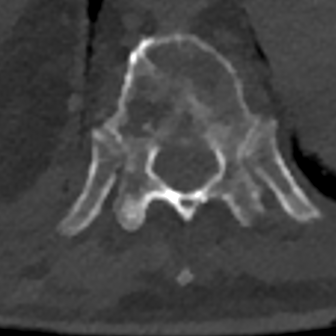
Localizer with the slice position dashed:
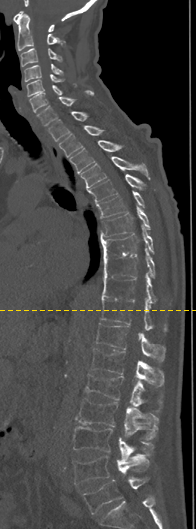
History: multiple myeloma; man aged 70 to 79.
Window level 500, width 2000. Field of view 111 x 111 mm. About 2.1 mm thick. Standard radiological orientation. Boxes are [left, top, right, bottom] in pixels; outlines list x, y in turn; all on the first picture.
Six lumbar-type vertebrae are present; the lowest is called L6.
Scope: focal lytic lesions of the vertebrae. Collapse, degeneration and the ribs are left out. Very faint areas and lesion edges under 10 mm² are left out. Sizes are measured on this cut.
First image: axial CT slice, enlarged on the vertebra, monoenergetic 40 keV image; non-contrast, dual-layer spectral CT.
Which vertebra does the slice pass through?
Level: T11.
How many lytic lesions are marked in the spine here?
Three focal osteolytic lesions.
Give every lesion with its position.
2.2 x 1.4 cm focal osteolytic lesion, outline [140, 76, 144, 77, 145, 83, 151, 88, 143, 90, 142, 95, 152, 102, 164, 102, 166, 95, 170, 92, 171, 109, 165, 113, 155, 127, 150, 118, 144, 122, 141, 126, 144, 136, 135, 137, 131, 134, 125, 136, 119, 133, 119, 127, 127, 122, 128, 103, 136, 97, 136, 82].
0.6 x 0.4 cm focal osteolytic lesion, at [178, 111, 192, 128].
1.2 x 1.0 cm focal osteolytic lesion, at [190, 58, 224, 88].